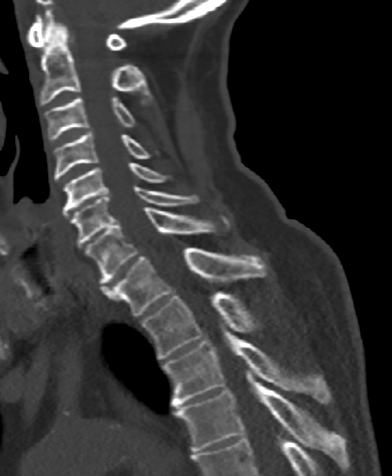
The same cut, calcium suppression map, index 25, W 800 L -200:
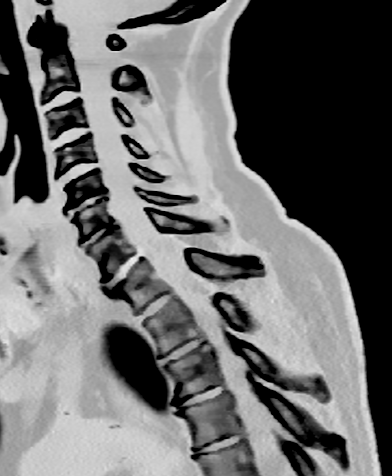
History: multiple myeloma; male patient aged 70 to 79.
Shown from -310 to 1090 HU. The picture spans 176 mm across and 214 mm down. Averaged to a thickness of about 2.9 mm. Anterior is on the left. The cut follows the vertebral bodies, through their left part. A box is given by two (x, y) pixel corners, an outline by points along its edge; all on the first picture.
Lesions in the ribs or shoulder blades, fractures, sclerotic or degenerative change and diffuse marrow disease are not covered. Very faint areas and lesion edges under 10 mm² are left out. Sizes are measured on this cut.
Top picture: spine CT, sagittal reformat, standard (polyenergetic) image; unenhanced low-dose dual-energy scan.
The image shows C1 to T5.
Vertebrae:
C1: (28, 16)-(125, 49)
C2: (39, 16)-(151, 103)
C3: (44, 97)-(134, 139)
C4: (54, 133)-(149, 178)
C5: (63, 163)-(168, 215)
C6: (72, 186)-(197, 246)
C7: (85, 208)-(228, 283)
T1: (102, 248)-(266, 314)
T2: (142, 291)-(253, 358)
T3: (163, 332)-(331, 406)
T4: (176, 372)-(349, 469)
T5: (191, 439)-(318, 475)
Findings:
| Label | Size on this cut | Position |
|---|---|---|
| lytic lesion | 7 mm | (81, 209)-(93, 218) |
| lytic lesion | 7 mm | (130, 291)-(145, 302) |
| lytic lesion | 5 mm | (239, 451)-(247, 460) |